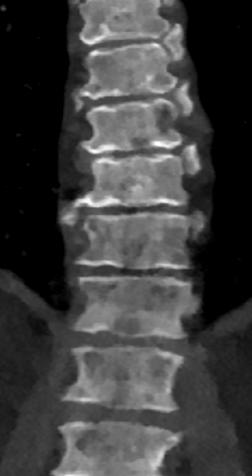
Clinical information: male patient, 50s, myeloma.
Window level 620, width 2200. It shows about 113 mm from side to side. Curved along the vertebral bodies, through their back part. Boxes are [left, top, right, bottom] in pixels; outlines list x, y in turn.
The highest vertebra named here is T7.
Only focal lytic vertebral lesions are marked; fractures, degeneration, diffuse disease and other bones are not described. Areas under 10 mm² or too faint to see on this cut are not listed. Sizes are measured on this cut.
Coronal reconstruction of a spine CT, monoenergetic 40 keV image; low-dose technique without contrast.
Vertebrae in view: T7 to L2.
Levels:
T7: [80, 0, 168, 44]; T8: [80, 43, 176, 98]; T9: [84, 99, 181, 152]; T10: [68, 155, 187, 215]; T11: [66, 214, 189, 268]; T12: [73, 276, 190, 337]; L1: [62, 346, 182, 411]; L2: [52, 422, 181, 475]
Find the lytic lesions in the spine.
Focal lytic lesion, 12 mm, seen as 2 separate areas, of which the first was measured, [156, 106, 172, 133] and [132, 138, 147, 144].
In all, one focal lytic lesion on this image.